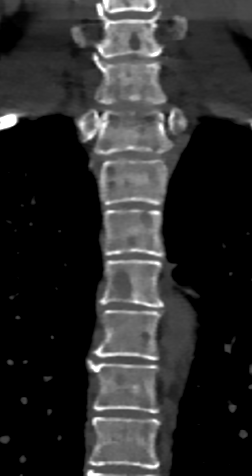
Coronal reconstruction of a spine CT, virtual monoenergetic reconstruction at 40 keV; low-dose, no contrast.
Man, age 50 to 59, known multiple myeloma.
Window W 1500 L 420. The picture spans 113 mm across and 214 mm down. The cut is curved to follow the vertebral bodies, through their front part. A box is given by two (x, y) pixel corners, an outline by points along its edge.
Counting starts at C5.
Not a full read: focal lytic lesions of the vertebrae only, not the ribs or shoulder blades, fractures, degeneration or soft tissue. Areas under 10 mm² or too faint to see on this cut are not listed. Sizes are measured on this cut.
The image shows C5 to T8.
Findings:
Focal lytic lesion, 8 mm, at (129, 33)-(139, 49). 8 mm focal lytic lesion, at (108, 84)-(121, 99). 6 mm focal lytic lesion, at (100, 139)-(111, 150). Focal lytic lesion, 6 mm, at (106, 181)-(115, 193). 4 mm focal lytic lesion, at (107, 167)-(114, 175). 8 mm focal lytic lesion, at (107, 239)-(121, 249). Focal lytic lesion, 5 mm, at (127, 235)-(136, 244). 8 mm focal lytic lesion, at (140, 212)-(153, 227). Focal lytic lesion, 12 mm, at (113, 271)-(130, 298). 9 mm focal lytic lesion, at (142, 332)-(149, 351). 4 mm focal lytic lesion, at (116, 375)-(124, 383).
In all, eleven focal lytic lesions on this image. Largest: 12 mm.